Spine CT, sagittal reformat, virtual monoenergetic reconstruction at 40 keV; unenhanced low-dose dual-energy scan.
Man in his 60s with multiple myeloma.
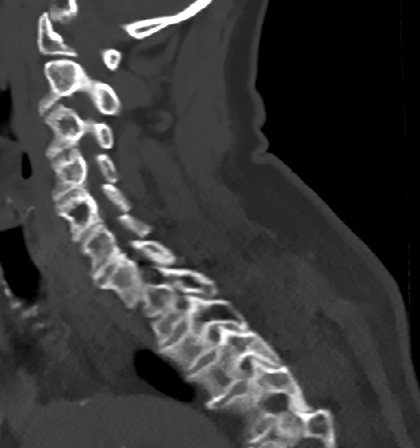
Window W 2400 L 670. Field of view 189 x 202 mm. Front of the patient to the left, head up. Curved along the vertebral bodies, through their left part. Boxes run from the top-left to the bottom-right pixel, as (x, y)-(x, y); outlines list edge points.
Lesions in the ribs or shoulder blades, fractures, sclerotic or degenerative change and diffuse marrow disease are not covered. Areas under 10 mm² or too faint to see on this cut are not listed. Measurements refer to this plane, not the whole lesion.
Levels shown: C1 to T5.
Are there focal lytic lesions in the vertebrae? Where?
| Finding | Size | Location |
|---|---|---|
| focal lytic lesion | 8 by 5 mm | (59, 117)-(75, 129) |
| focal lytic lesion | 10 by 9 mm | (68, 204)-(88, 224) |
| focal lytic lesion | 6 by 4 mm | (90, 239)-(99, 250) |
| focal lytic lesion | 6 by 3 mm | (152, 295)-(159, 306) |
| focal lytic lesion | 8 by 7 mm | (183, 339)-(199, 356) |
| focal lytic lesion | 16 by 6 mm | (198, 306)-(234, 321) |
| focal lytic lesion | 10 by 6 mm | (209, 368)-(228, 384) |